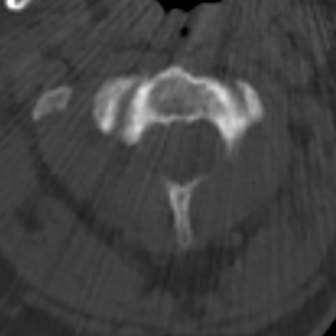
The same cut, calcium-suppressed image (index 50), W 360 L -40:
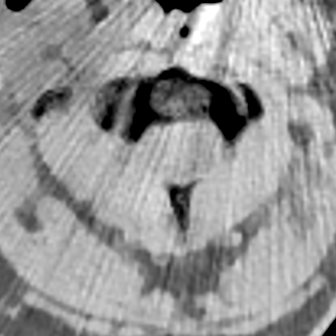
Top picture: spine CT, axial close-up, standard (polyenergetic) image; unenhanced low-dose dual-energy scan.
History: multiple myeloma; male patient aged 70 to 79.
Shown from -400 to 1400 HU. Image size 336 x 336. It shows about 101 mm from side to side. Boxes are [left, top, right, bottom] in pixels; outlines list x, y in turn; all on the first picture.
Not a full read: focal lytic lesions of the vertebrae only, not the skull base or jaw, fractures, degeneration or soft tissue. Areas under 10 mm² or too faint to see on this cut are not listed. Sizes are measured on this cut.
The slice cuts parts of C1 and C2.
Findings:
No focal lytic lesion is marked on this image.